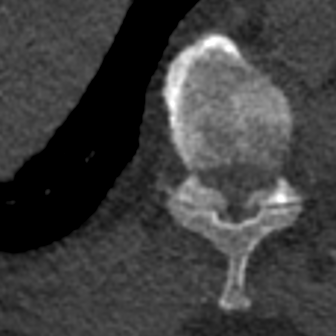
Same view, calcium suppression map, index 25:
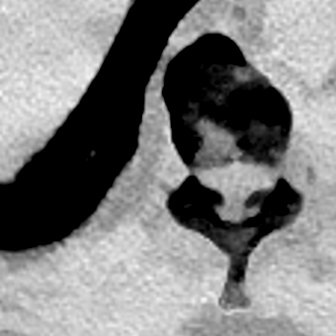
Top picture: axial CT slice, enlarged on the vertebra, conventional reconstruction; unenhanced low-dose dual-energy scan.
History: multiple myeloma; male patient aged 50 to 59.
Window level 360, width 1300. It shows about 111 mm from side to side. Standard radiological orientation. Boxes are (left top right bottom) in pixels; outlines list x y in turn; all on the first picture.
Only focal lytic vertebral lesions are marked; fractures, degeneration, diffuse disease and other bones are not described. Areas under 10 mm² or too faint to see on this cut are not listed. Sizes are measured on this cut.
Region: thoracic spine.
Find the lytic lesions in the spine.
No focal lytic lesion is marked on this image.